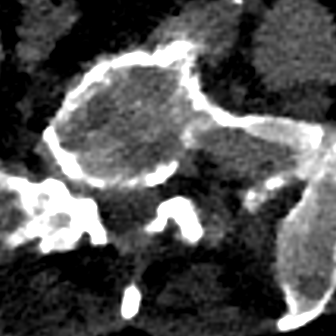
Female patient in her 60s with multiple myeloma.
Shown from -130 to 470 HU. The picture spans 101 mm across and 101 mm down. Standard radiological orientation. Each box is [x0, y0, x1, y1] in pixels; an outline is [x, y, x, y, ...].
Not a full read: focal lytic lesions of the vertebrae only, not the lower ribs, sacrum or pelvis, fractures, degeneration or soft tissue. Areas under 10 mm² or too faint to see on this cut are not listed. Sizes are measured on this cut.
Spine CT, axial close-up, 40 keV virtual monoenergetic image; unenhanced low-dose dual-energy scan.
The slice lies in the lumbar spine.
Lesions:
- 10 x 6 mm focal osteolytic lesion, at [144, 139, 171, 163].